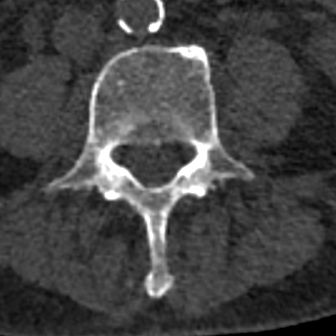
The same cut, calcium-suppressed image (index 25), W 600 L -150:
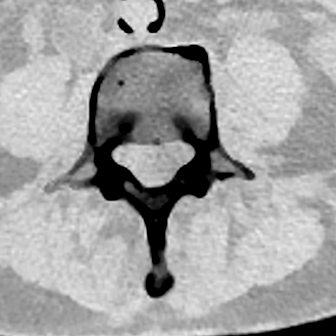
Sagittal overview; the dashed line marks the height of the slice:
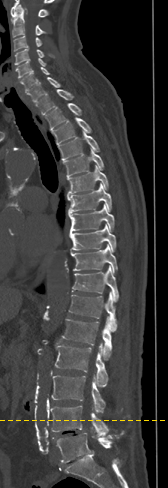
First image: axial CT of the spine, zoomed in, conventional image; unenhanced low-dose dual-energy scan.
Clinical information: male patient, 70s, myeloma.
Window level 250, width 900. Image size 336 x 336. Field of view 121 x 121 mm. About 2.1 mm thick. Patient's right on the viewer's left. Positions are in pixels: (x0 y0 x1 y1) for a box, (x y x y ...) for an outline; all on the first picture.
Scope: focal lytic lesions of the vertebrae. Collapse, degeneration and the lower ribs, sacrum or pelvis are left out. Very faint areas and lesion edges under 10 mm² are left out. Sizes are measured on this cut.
This is L4.
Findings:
No lytic lesion was outlined on this cut.